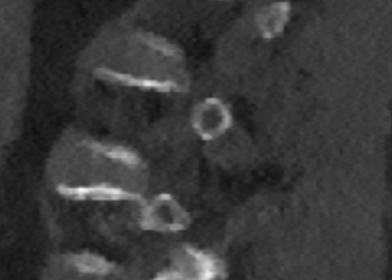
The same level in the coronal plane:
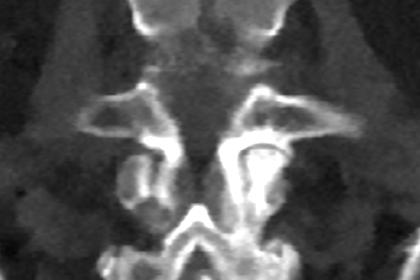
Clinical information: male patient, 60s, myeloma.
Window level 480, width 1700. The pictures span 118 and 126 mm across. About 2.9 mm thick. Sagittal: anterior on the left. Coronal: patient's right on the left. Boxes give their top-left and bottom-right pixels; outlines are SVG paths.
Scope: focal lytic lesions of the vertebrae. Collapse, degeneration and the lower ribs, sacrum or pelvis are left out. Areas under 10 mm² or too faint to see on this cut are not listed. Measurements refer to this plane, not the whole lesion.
Spine CT, one level in sagittal and coronal reformats, monoenergetic 40 keV image; low-dose, no contrast.
Lumbar spine.
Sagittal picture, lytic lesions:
| Finding | Size | Location |
|---|---|---|
| lytic lesion | 6 mm | x1=202 y1=110 x2=218 y2=127 |
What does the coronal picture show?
| Finding | Size | Location |
|---|---|---|
| lytic lesion | 8 mm | x1=92 y1=107 x2=119 y2=124 |
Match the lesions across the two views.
Sagittal x1=202 y1=110 x2=218 y2=127 matches coronal x1=92 y1=107 x2=119 y2=124; AP 5 mm, transverse 8 mm, craniocaudal 5 mm.